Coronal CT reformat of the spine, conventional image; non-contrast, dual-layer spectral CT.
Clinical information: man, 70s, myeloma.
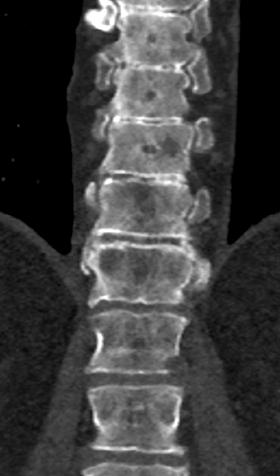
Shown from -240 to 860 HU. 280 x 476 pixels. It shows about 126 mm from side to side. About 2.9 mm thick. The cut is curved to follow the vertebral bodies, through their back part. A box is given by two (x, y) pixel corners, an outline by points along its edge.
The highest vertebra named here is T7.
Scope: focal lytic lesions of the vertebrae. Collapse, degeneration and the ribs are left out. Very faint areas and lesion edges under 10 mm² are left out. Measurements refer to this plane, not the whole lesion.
Levels shown: T7 to L3.
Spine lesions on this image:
| Finding | Size | Location |
|---|---|---|
| osteolytic lesion | 0.9 x 0.7 cm | (163, 138)-(178, 156) |
| osteolytic lesion | 1.0 x 0.8 cm | (131, 185)-(153, 201) |
| osteolytic lesion | 1.1 x 0.8 cm | (99, 250)-(118, 271) |
| osteolytic lesion | 0.7 x 0.5 cm | (166, 357)-(178, 368) |